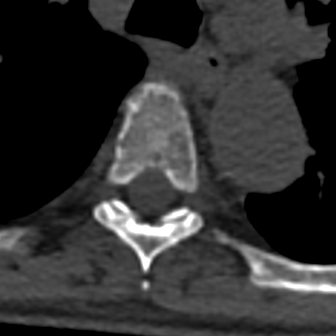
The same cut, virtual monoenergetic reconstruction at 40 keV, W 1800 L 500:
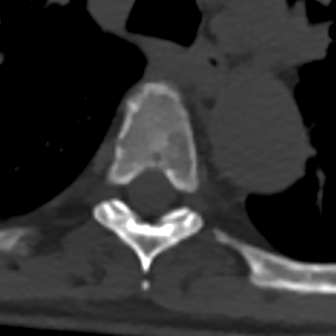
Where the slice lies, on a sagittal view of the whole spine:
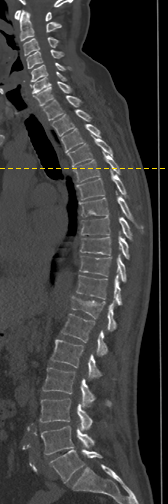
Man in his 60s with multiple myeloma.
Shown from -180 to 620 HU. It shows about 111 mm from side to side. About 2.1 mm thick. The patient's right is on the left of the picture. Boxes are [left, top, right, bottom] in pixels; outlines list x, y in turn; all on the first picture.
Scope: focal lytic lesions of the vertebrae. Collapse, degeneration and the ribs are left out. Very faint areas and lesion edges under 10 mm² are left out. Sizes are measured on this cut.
First image: spine CT, axial close-up, standard (polyenergetic) image; low-dose technique without contrast.
Level: T5.
Vertebra: [95, 83, 203, 269].
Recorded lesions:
No lytic lesion was outlined on this cut.